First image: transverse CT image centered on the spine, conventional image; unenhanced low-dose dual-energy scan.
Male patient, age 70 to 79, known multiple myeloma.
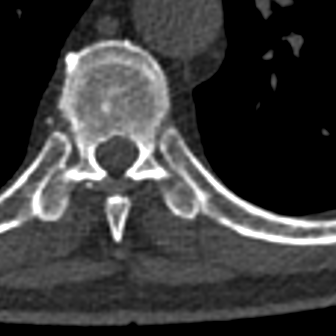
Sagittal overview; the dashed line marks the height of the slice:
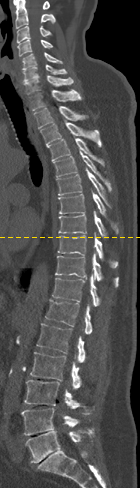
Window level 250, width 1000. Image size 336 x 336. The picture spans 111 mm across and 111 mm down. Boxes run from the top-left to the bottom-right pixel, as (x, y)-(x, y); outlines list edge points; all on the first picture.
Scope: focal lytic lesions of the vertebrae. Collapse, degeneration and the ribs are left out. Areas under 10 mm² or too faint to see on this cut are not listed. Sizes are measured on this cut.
The slice cuts parts of T8 and T9.
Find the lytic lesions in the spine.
No lytic lesion is recorded on this cut.